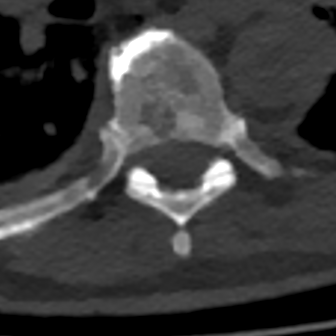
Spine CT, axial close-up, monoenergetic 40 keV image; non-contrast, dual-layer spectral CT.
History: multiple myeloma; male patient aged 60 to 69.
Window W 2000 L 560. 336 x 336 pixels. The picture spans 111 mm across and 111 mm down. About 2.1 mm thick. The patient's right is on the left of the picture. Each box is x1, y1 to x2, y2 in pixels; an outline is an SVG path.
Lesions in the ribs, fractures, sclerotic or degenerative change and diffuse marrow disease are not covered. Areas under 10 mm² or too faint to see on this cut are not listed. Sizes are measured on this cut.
Region: thoracic spine.
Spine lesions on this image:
13 mm focal osteolytic lesion, outline M164 100L174 115L171 120L175 125L161 138L156 134L157 126L139 121L143 103H160Z. 12 mm focal osteolytic lesion, outline M175 65L190 66L194 78L199 83L198 93L183 92L179 74L174 69Z.
Total: two focal osteolytic lesions.